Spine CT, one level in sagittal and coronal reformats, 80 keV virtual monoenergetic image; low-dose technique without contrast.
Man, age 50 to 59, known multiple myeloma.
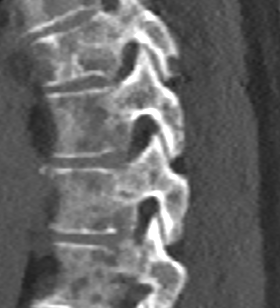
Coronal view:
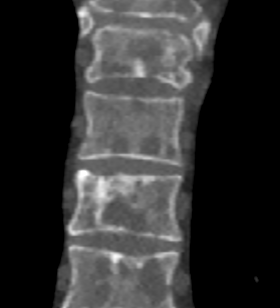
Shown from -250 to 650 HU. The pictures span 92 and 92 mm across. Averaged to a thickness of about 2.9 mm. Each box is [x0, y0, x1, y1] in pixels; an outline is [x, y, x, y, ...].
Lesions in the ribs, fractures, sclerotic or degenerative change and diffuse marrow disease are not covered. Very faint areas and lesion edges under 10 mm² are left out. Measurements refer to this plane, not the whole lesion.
Thoracic spine.
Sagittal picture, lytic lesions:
[{"label": "focal lytic lesion", "size": "10 mm", "location": "[81, 59, 109, 69]"},
{"label": "focal lytic lesion", "size": "18 mm", "location": "outline [87, 98, 93, 98, 95, 105, 106, 111, 106, 118, 98, 127, 98, 131, 106, 133, 107, 137, 100, 143, 99, 151, 77, 151, 78, 140, 97, 141, 102, 137, 92, 135, 87, 131, 92, 120, 91, 115, 84, 112]"},
{"label": "focal lytic lesion", "size": "9 mm", "location": "[92, 251, 115, 266]"}]
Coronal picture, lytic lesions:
[{"label": "focal lytic lesion", "size": "partly visible", "location": "[174, 0, 193, 16]"},
{"label": "focal lytic lesion", "size": "10 mm", "location": "[101, 61, 130, 76]"},
{"label": "focal lytic lesion", "size": "18 mm", "location": "outline [132, 38, 145, 38, 159, 45, 161, 51, 154, 59, 163, 66, 177, 67, 177, 70, 159, 71, 154, 76, 150, 76, 145, 61, 128, 53, 128, 44]"},
{"label": "focal lytic lesion", "size": "8 mm", "location": "seen as 3 separate areas, of which the first was measured, [140, 132, 160, 153], [110, 138, 127, 153] and [166, 147, 174, 158]"},
{"label": "focal lytic lesion", "size": "16 mm", "location": "seen as 2 separate areas, of which the first was measured, [104, 195, 148, 231] and [84, 210, 92, 227]"},
{"label": "focal lytic lesion", "size": "15 mm", "location": "seen as 3 separate areas, of which the first was measured, [135, 258, 168, 301], [87, 282, 109, 306] and [95, 260, 109, 277]"}]
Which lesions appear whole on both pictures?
The lesion at [81, 59, 109, 69] (sagittal) is the one at [128, 38, 177, 76] (coronal): 9 mm front to back, 16 mm side to side, 13 mm tall.